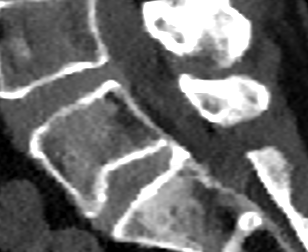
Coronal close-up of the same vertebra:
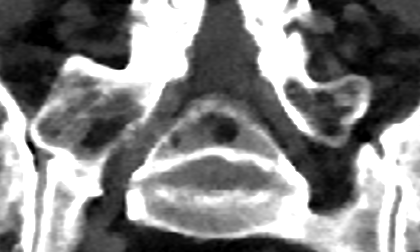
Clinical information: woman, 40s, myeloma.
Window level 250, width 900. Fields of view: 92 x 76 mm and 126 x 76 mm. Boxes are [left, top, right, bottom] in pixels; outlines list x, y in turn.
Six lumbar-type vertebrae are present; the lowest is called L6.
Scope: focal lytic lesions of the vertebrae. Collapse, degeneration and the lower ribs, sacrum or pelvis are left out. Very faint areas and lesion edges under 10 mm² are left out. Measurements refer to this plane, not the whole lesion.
Two enlarged CT reformats of a vertebra, sagittal then coronal, monoenergetic 40 keV image; low-dose, no contrast.
Lumbar spine.
Centered on L6. Also in view: L5.
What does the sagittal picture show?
Focal osteolytic lesion, 9 x 3 mm, at [43, 146, 64, 169]. Focal osteolytic lesion, 17 x 6 mm, outline [109, 92, 123, 99, 127, 110, 145, 124, 146, 133, 138, 130, 136, 136, 132, 137, 119, 126, 115, 119, 118, 107, 105, 98].
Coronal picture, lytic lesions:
16 x 9 mm focal osteolytic lesion, at [83, 114, 130, 147]. Focal osteolytic lesion, 16 x 8 mm, at [187, 112, 239, 142].
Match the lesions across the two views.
The lesion at [105, 92, 147, 137] (sagittal) is the one at [187, 112, 239, 142] (coronal): 13 mm front to back, 16 mm side to side, 14 mm tall.